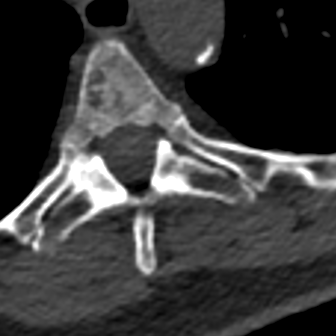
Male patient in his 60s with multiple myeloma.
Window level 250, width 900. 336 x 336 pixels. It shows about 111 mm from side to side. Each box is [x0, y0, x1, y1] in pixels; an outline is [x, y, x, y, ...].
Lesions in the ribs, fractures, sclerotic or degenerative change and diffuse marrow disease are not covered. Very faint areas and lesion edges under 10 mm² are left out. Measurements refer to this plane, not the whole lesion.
Transverse CT image centered on the spine, standard (polyenergetic) image; non-contrast, dual-layer spectral CT.
The slice lies in the thoracic spine.
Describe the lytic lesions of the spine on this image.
| Label | Size on this cut | Position |
|---|---|---|
| focal osteolytic lesion | 0.6 x 0.5 cm | in 2 parts (size of the first), [89, 70, 105, 84] and [89, 91, 102, 108] |